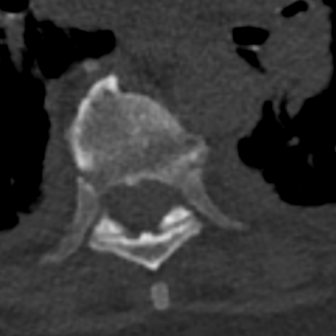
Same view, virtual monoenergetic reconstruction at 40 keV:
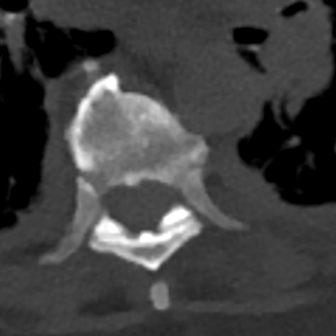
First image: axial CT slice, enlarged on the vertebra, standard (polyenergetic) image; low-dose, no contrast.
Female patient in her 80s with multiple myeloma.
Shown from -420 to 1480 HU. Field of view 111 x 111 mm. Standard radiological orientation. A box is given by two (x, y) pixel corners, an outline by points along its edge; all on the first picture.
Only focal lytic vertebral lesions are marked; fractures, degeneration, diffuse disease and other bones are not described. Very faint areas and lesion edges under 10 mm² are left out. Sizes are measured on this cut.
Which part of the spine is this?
The slice lies in the thoracic spine.
Levels in the slice: T6, T7 and T8.
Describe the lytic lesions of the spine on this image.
No lytic lesion was outlined on this cut.